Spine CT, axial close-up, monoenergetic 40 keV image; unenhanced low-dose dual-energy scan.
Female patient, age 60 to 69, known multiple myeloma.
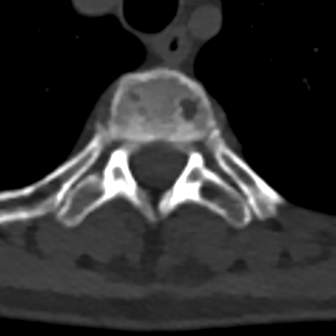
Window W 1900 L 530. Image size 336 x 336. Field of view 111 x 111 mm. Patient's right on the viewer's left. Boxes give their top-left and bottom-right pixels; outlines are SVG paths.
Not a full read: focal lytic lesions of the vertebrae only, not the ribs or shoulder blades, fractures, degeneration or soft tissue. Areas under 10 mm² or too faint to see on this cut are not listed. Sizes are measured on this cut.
Thoracic spine.
Lesions:
7 x 6 mm lytic lesion, at x1=180 y1=99 x2=197 y2=120.
Total: one lytic lesion.